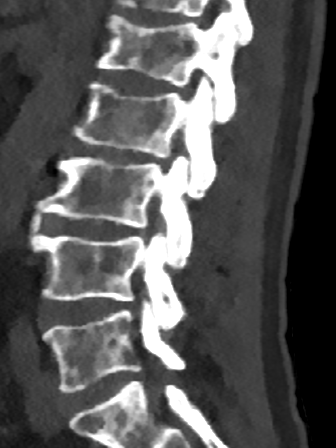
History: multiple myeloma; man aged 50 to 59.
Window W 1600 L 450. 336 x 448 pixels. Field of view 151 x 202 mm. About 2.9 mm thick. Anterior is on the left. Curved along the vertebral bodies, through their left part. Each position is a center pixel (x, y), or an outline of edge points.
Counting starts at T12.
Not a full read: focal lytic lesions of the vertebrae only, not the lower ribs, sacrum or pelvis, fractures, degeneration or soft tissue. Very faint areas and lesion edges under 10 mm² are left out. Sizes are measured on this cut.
Spine CT, sagittal reformat, 40 keV virtual monoenergetic image; low-dose technique without contrast.
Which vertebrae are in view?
The image shows T12 to L5.
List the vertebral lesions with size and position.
Focal lytic lesion, partly visible, at center (140, 3).
Focal lytic lesion, 24 x 14 mm, at center (168, 47).
Focal lytic lesion, 22 x 10 mm, seen as 2 separate areas, of which the first was measured, outline (102, 96) (118, 98) (119, 106) (110, 111) (112, 113) (111, 119) (106, 128) (101, 130) (106, 133) (107, 137) (104, 140) (96, 140) (94, 136) (91, 136) (87, 132) (87, 129) (94, 121) (105, 114) (99, 110) (99, 100) and center (152, 117).
Focal lytic lesion, 29 x 21 mm, outline (95, 166) (100, 167) (100, 185) (105, 188) (111, 186) (109, 179) (114, 169) (123, 169) (127, 175) (125, 178) (130, 181) (128, 186) (130, 195) (115, 204) (122, 210) (121, 212) (88, 212) (77, 208) (76, 198) (68, 198) (69, 194) (76, 190) (74, 186) (81, 183) (81, 177) (87, 169).
Focal lytic lesion, 13 x 11 mm, seen as 2 separate areas, of which the first was measured, center (111, 259) and center (83, 266).
Focal lytic lesion, 14 x 11 mm, seen as 5 separate areas, of which the first was measured, center (80, 368), center (130, 358), center (125, 325), center (103, 327) and center (111, 343).